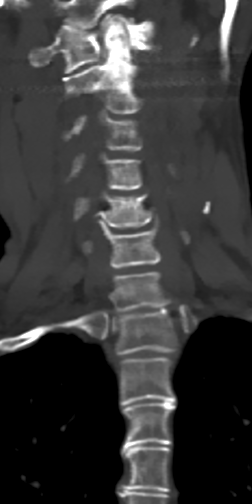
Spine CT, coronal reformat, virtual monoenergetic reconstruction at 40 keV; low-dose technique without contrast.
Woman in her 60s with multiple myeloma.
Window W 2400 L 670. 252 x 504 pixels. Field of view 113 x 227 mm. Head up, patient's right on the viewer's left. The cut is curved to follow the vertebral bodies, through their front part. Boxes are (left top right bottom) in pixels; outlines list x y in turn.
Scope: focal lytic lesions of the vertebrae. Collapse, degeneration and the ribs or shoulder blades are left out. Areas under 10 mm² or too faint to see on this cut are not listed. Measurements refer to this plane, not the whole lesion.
The image shows C1 to T5.
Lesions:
- 9 mm osteolytic lesion, at (117 300 136 306).
- 6 mm osteolytic lesion, at (153 425 164 437).
- 9 mm osteolytic lesion, at (143 469 161 484).